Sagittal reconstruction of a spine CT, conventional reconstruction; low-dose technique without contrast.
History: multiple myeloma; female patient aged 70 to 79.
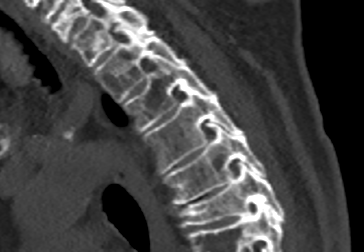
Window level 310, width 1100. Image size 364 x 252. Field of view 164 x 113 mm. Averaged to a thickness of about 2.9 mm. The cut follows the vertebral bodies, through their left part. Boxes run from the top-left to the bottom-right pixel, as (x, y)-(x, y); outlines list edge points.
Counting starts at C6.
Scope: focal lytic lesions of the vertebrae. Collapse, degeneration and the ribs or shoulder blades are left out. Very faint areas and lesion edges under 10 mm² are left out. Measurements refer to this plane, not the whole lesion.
Levels shown: C6 to T7.
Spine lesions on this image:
12 x 6 mm focal lytic lesion, seen as 2 separate areas, of which the first was measured, (104, 74)-(128, 92) and (128, 67)-(139, 77). 8 x 3 mm focal lytic lesion, at (119, 52)-(136, 59). Focal lytic lesion, 17 x 8 mm, at (143, 76)-(171, 110). 8 x 5 mm focal lytic lesion, at (212, 154)-(226, 171). Partly visible focal lytic lesion, at (196, 229)-(241, 251).
Summary: five focal lytic lesions.